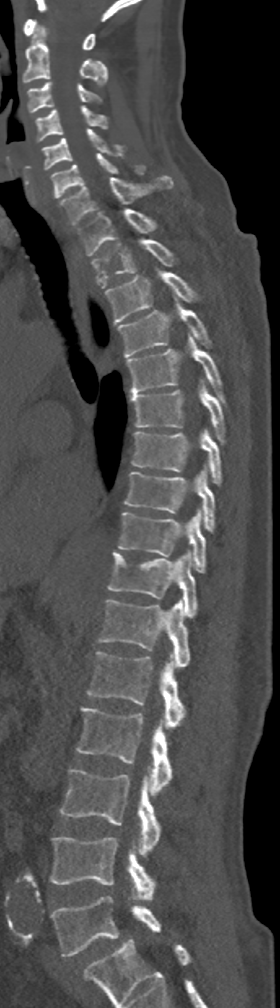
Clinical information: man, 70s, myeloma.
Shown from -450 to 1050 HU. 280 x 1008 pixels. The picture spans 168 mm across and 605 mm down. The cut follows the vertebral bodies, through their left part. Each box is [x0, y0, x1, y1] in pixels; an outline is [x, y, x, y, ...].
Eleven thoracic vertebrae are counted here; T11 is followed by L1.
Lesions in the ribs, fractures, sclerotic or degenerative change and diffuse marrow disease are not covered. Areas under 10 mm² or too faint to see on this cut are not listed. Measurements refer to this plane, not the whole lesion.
Spine CT, sagittal reformat, conventional image; unenhanced low-dose dual-energy scan.
Vertebrae in view: C1 to L5.
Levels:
C1: [24, 19, 94, 49]; C2: [22, 28, 107, 84]; C3: [27, 82, 101, 112]; C4: [35, 105, 108, 141]; C5: [42, 129, 125, 169]; C6: [51, 154, 145, 197]; C7: [60, 176, 172, 224]; T1: [77, 209, 154, 254]; T2: [92, 239, 174, 288]; T3: [105, 271, 194, 322]; T4: [118, 303, 210, 357]; T5: [126, 335, 224, 400]; T6: [131, 380, 225, 443]; T7: [131, 430, 221, 483]; T8: [123, 471, 215, 530]; T9: [118, 511, 205, 572]; T10: [107, 553, 197, 617]; T11: [99, 600, 189, 666]; L1: [87, 652, 184, 726]; L2: [76, 709, 171, 795]; L3: [60, 769, 159, 856]; L4: [50, 837, 155, 900]; L5: [50, 897, 161, 956]
Recorded lesions:
[{"label": "lytic lesion", "size": "5 mm", "location": "[30, 54, 36, 61]"},
{"label": "lytic lesion", "size": "8 mm", "location": "[83, 224, 94, 233]"},
{"label": "lytic lesion", "size": "15 mm", "location": "[100, 254, 123, 274]"},
{"label": "lytic lesion", "size": "17 mm", "location": "[89, 903, 109, 925]"}]